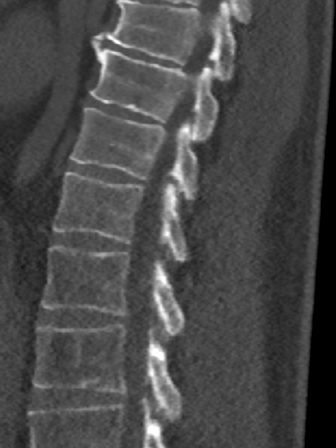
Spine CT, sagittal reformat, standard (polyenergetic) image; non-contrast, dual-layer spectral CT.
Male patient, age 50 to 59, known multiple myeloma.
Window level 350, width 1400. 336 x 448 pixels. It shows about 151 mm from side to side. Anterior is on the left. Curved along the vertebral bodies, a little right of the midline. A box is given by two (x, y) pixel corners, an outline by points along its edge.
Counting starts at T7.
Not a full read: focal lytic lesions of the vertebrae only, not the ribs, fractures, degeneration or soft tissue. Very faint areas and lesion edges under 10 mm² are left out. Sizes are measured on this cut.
The image shows T7 to L2.
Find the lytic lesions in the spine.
- Lytic lesion, 5 mm, at (134, 95)-(141, 104).
- Lytic lesion, 17 mm, outline (54, 333) (70, 333) (75, 341) (70, 348) (72, 353) (71, 358) (65, 362) (61, 368) (54, 365) (54, 356) (50, 346); about -10 HU inside.